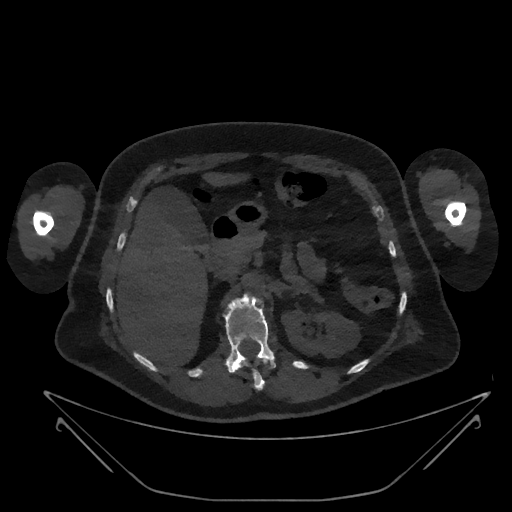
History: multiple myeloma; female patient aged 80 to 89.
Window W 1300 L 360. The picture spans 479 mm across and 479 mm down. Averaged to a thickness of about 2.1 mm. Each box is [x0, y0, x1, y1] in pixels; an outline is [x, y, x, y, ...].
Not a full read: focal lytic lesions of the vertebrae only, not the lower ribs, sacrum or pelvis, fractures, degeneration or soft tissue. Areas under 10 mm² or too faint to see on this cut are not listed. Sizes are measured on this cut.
Transverse CT image of the body, monoenergetic 40 keV image; non-contrast, dual-layer spectral CT.
The slice lies in the thoracic and lumbar spine.
Findings:
No lytic lesion was outlined on this cut.